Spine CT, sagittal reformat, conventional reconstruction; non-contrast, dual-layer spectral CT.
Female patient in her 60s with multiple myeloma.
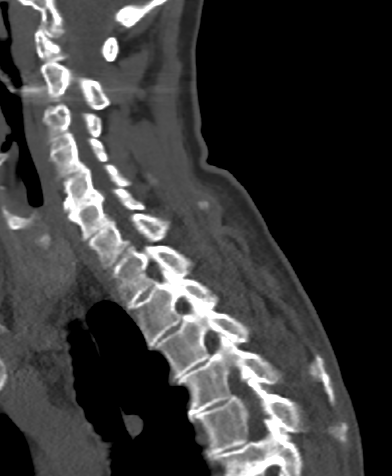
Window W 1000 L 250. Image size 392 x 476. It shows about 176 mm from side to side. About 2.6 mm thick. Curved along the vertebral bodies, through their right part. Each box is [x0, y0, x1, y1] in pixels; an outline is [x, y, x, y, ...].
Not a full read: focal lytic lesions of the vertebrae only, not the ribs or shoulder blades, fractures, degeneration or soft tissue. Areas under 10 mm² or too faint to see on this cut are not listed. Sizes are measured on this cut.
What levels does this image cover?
Vertebrae in view: C1 to T6.
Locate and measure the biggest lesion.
No lytic lesion was outlined on this cut.